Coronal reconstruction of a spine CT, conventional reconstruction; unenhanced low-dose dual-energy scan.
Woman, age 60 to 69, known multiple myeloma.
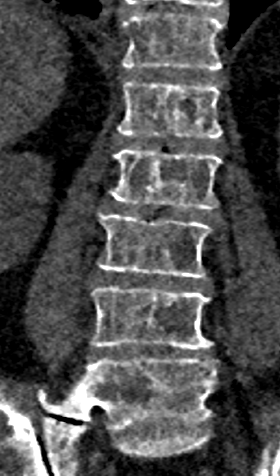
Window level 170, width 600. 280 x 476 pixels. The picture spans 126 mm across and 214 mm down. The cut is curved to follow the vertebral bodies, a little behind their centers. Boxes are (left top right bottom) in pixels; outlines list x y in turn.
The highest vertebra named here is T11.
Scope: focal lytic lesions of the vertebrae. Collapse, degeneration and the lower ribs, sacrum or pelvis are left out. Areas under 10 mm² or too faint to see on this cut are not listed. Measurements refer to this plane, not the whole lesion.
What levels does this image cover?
Levels shown: T11 to L5.
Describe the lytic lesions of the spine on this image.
- 21 by 15 mm focal osteolytic lesion, outline (159 13 163 13 163 18 169 20 170 22 169 23 170 32 165 33 164 34 167 36 164 36 163 37 159 37 155 33 148 32 146 34 146 36 148 39 144 43 144 45 147 49 146 52 142 55 140 54 136 49 136 45 134 43 134 38 130 36 128 33 128 28 131 23 134 23 136 24 139 28 142 28 142 31 143 32 148 32 149 31 149 27 147 25 143 26 144 25 152 25 156 18 160 15).
- 23 by 10 mm focal osteolytic lesion, in 4 parts (size of the first), outline (139 87 142 87 148 93 155 95 153 103 155 108 149 108 146 112 152 117 157 117 161 112 165 127 156 127 151 119 143 116 139 111 138 100 132 98 130 92 132 89), outline (171 94 176 96 172 103 174 105 177 105 178 101 184 99 188 95 194 95 193 100 196 117 193 121 190 121 179 107 160 107 161 105 166 104), (200 112 213 128) and (202 92 211 109).
- 25 by 17 mm focal osteolytic lesion, in 3 parts (size of the first), outline (170 159 185 160 189 169 194 169 201 160 207 163 209 182 202 199 197 197 197 190 193 187 189 172 185 174 184 178 162 179 160 177 160 164 163 160), (130 158 149 196) and (126 155 133 163).
- 10 by 4 mm focal osteolytic lesion, at (112 242 121 264).
- 21 by 13 mm focal osteolytic lesion, in 2 parts (size of the first), (169 227 198 269) and (147 249 161 257).
- 6 by 2 mm focal osteolytic lesion, at (104 313 109 326).
- 21 by 17 mm focal osteolytic lesion, in 2 parts (size of the first), (154 300 196 337) and (141 305 150 316).
- 25 by 16 mm focal osteolytic lesion, at (99 369 153 406).
- 6 by 3 mm focal osteolytic lesion, at (176 395 189 401).